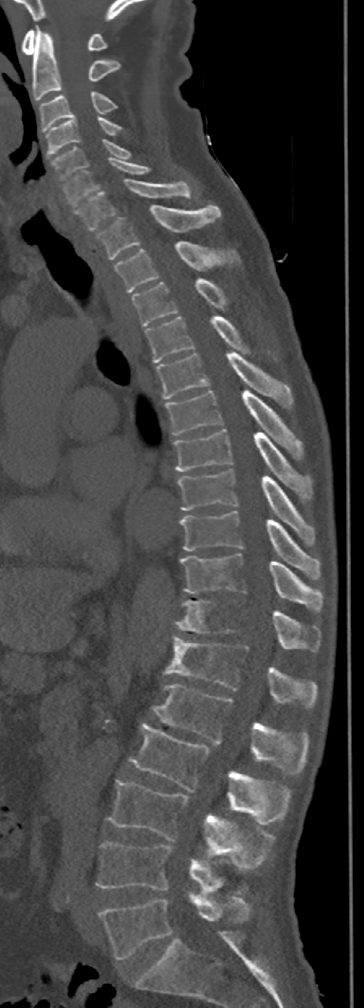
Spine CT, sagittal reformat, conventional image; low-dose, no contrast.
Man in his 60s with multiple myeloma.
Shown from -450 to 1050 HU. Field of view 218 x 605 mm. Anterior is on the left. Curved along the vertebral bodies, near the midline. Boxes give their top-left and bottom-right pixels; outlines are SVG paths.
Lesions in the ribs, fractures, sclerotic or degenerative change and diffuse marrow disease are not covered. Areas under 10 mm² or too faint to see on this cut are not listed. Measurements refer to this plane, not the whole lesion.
The image shows C1 to L5.
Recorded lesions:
0.4 x 0.3 cm lytic lesion, at x1=84 y1=177 x2=89 y2=183. 0.7 x 0.4 cm lytic lesion, at x1=177 y1=328 x2=187 y2=334. Lytic lesion, 2.7 x 1.8 cm, outline M220 601H240L244 604L243 625L240 630L228 627L223 629L221 627L218 630L211 631L205 624L206 614Z. 1.7 x 1.2 cm lytic lesion, at x1=184 y1=647 x2=207 y2=668. Lytic lesion, 1.2 x 0.9 cm, at x1=181 y1=702 x2=195 y2=721.
In all, five lytic lesions on this image. Largest: 2.7 x 1.8 cm.